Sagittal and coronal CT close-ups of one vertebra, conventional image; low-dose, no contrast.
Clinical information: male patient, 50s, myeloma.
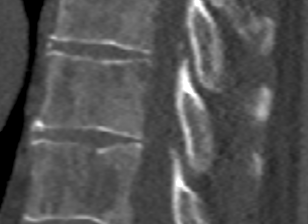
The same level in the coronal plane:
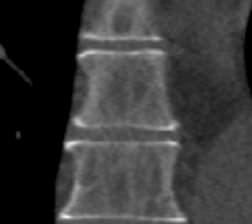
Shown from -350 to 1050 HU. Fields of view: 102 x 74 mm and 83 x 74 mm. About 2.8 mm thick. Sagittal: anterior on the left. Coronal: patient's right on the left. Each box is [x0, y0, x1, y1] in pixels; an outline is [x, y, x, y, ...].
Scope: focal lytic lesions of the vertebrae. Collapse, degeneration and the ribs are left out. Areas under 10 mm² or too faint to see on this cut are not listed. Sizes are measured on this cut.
Thoracic spine.
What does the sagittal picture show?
- 19 x 8 mm focal osteolytic lesion, at [52, 63, 75, 121]; about 100 HU inside.
- 6 x 4 mm focal osteolytic lesion, at [111, 66, 123, 81].
- 6 x 2 mm focal osteolytic lesion, at [138, 63, 145, 79].
- 17 x 14 mm focal osteolytic lesion, at [68, 167, 117, 213]; about 60 HU inside.
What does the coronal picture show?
6 x 4 mm focal osteolytic lesion, at [114, 15, 127, 31].
16 x 6 mm focal osteolytic lesion, at [106, 71, 125, 119]; about 60 HU inside.
13 x 5 mm focal osteolytic lesion, in 2 parts (size of the first), [112, 173, 127, 211] and [84, 152, 94, 184]; about 40 HU inside.
19 x 5 mm focal osteolytic lesion, outline [157, 159, 161, 190, 153, 197, 155, 213, 146, 215, 145, 203, 151, 197, 145, 187, 151, 183, 151, 173]; about 50 HU inside.
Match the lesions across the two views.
The lesion at [52, 63, 75, 121] (sagittal) is the one at [106, 71, 125, 119] (coronal): 8 mm front to back, 6 mm side to side, 19 mm tall.